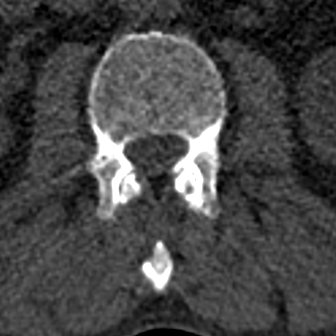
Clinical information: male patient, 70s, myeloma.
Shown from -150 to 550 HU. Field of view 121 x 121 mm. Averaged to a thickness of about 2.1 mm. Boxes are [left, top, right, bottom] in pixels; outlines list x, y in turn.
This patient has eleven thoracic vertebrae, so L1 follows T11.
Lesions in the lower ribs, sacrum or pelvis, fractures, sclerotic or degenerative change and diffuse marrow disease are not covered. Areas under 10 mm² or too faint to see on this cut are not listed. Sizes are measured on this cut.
Axial CT slice, enlarged on the vertebra, conventional image; low-dose, no contrast.
Lumbar spine.
Spine lesions on this image:
No focal lytic lesion is marked on this image.